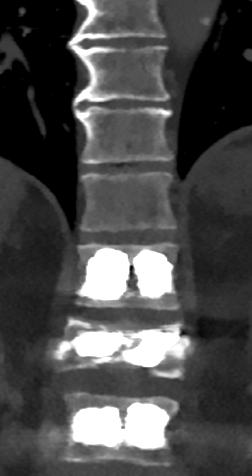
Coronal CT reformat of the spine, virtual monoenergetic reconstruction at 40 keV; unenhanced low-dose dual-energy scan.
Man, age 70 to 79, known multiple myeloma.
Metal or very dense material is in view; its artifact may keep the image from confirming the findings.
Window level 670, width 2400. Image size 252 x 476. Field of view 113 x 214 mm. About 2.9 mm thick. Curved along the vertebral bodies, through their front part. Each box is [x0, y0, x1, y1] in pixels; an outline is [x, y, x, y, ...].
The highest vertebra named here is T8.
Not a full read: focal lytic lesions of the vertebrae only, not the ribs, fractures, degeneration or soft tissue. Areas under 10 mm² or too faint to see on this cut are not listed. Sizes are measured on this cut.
Vertebrae in view: T8 to L2.
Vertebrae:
T8: [71, 0, 164, 43]
T9: [71, 46, 169, 102]
T10: [75, 107, 172, 163]
T11: [80, 173, 174, 229]
T12: [75, 244, 179, 308]
L1: [54, 319, 189, 377]
L2: [60, 393, 176, 465]
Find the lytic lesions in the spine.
| Finding | Size | Location |
|---|---|---|
| osteolytic lesion | 6 by 4 mm | [106, 18, 116, 30] |